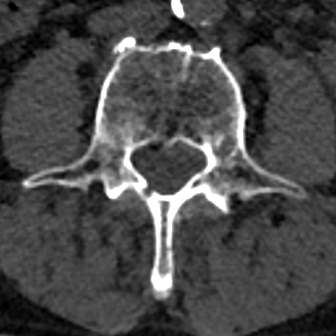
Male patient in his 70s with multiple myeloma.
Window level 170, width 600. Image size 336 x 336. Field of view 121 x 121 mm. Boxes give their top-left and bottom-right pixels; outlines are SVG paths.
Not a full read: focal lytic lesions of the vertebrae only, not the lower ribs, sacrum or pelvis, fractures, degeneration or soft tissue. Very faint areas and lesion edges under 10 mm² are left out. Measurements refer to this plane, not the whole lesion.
Spine CT, axial close-up, standard (polyenergetic) image; unenhanced low-dose dual-energy scan.
Lumbar spine.
Lesions:
No focal lytic lesion is marked on this image.